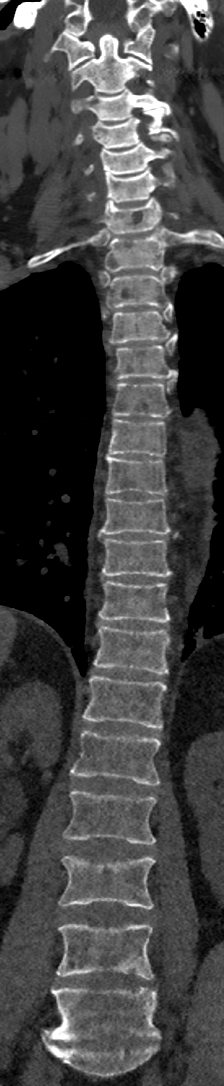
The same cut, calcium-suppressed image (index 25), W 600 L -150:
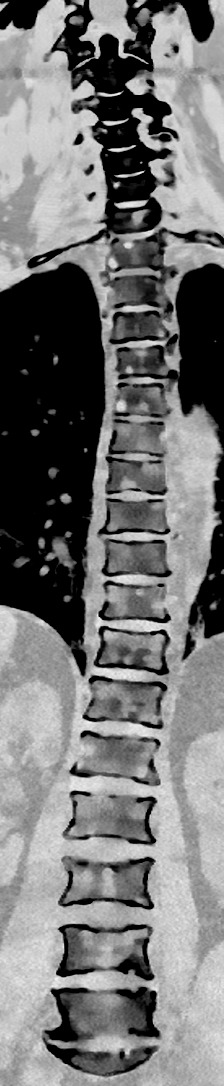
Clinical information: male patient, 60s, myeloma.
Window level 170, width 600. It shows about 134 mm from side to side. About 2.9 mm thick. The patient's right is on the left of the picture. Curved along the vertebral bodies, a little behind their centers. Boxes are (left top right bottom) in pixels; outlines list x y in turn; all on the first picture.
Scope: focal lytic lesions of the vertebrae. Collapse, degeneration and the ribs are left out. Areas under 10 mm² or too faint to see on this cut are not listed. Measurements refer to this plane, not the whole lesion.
First image: coronal reconstruction of a spine CT, monoenergetic 120 keV image; low-dose, no contrast.
The image shows C1 to L5.
Spine lesions on this image:
- Osteolytic lesion, 7 by 5 mm, at (89 95 98 105).
- Osteolytic lesion, 10 by 6 mm, at (133 210 143 224).
- Osteolytic lesion, 7 by 5 mm, at (108 258 116 268).
- Osteolytic lesion, 6 by 4 mm, at (124 241 133 247).
- Osteolytic lesion, 7 by 5 mm, at (121 289 132 297).
- Osteolytic lesion, 7 by 5 mm, at (157 294 164 303).
- Osteolytic lesion, 5 by 4 mm, at (125 366 133 372).
- Osteolytic lesion, 8 by 5 mm, at (133 349 145 357).
- Osteolytic lesion, 5 by 4 mm, at (160 368 167 374).
- Osteolytic lesion, 9 by 5 mm, at (117 398 125 411).
- Osteolytic lesion, 6 by 4 mm, at (137 402 147 408).
- Osteolytic lesion, 6 by 3 mm, seen as 2 separate areas, of which the first was measured, (118 430 127 434) and (118 426 127 429).
- Osteolytic lesion, 7 by 4 mm, at (160 432 166 442).
- Osteolytic lesion, 11 by 8 mm, at (120 476 135 489).
- Osteolytic lesion, 7 by 5 mm, at (152 502 161 510).
- Osteolytic lesion, 13 by 10 mm, at (108 586 125 602).
- Osteolytic lesion, 6 by 5 mm, at (136 587 144 596).
- Osteolytic lesion, 8 by 7 mm, at (151 601 164 612).
- Osteolytic lesion, 10 by 6 mm, at (84 740 93 756).
- Osteolytic lesion, 7 by 6 mm, at (137 767 147 777).
- Osteolytic lesion, 12 by 9 mm, at (76 805 92 819).
- Osteolytic lesion, 11 by 6 mm, at (103 868 112 885).
- Osteolytic lesion, 18 by 9 mm, at (98 954 126 968).
- Osteolytic lesion, 17 by 8 mm, at (121 928 147 943).
- Osteolytic lesion, 24 by 5 mm, seen as 2 separate areas, of which the first was measured, (83 994 122 1002) and (103 1004 109 1009).